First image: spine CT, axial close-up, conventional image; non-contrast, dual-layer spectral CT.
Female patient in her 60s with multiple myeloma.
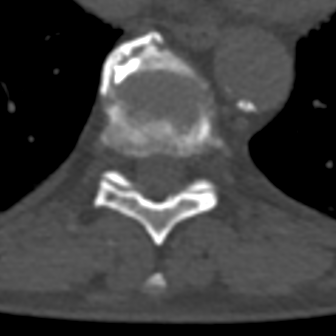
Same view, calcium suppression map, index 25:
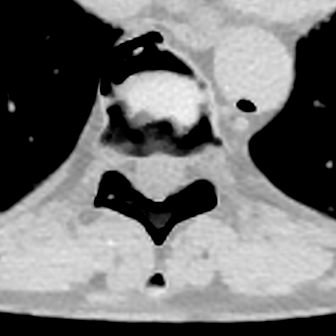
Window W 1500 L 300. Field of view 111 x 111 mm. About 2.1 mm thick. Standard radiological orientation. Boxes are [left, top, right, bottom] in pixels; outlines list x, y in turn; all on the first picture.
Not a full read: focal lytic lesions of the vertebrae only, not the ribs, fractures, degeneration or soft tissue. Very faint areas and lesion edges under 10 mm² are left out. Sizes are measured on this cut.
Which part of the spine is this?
Thoracic spine.
The slice cuts parts of T9 and T10.
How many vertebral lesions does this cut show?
No focal lytic lesion is marked on this image.